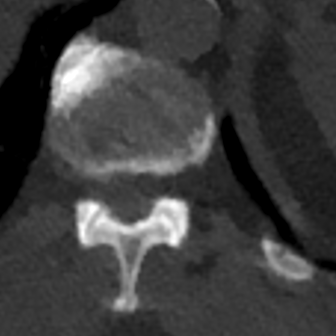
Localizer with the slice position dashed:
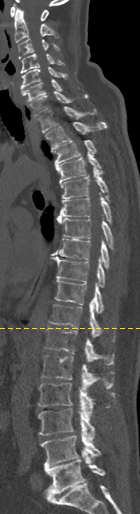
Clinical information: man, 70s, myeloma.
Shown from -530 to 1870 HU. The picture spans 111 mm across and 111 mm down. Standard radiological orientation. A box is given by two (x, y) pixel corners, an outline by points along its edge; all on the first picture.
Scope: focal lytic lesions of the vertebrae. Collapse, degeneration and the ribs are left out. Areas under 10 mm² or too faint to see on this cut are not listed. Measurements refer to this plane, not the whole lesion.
Top picture: spine CT, axial close-up, virtual monoenergetic reconstruction at 40 keV; low-dose technique without contrast.
The slice cuts parts of T11 and T12.
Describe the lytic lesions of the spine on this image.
No lytic lesion is recorded on this cut.